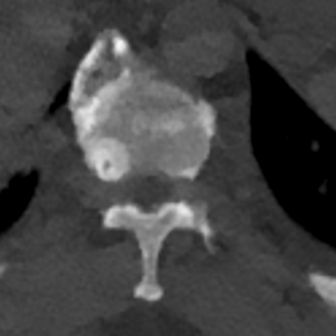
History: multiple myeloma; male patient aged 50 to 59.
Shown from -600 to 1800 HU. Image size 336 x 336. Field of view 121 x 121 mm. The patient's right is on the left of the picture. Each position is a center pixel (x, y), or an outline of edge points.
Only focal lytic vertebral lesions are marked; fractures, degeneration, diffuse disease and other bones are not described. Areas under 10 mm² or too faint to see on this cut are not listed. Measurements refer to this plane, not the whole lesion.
Axial CT slice, enlarged on the vertebra, monoenergetic 40 keV image; non-contrast, dual-layer spectral CT.
The slice lies in the thoracic spine.
The slice cuts parts of T11 and T12.
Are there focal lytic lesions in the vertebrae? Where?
No lytic lesion was outlined on this cut.